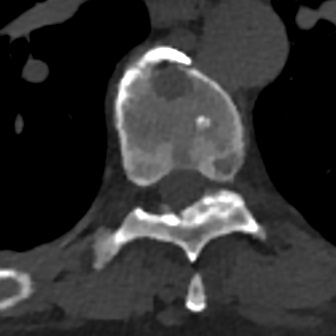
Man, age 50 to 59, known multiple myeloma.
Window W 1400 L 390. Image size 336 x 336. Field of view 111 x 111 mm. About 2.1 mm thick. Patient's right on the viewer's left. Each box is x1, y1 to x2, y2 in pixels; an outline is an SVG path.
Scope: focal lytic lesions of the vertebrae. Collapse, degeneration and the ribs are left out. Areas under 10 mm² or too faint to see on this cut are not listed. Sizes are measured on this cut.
Axial CT of the spine, zoomed in, monoenergetic 40 keV image; non-contrast, dual-layer spectral CT.
Region: thoracic spine.
Findings:
Focal lytic lesion, 14 by 12 mm, at x1=153 y1=61 x2=193 y2=99.
Focal lytic lesion, 6 by 5 mm, at x1=212 y1=159 x2=230 y2=174.